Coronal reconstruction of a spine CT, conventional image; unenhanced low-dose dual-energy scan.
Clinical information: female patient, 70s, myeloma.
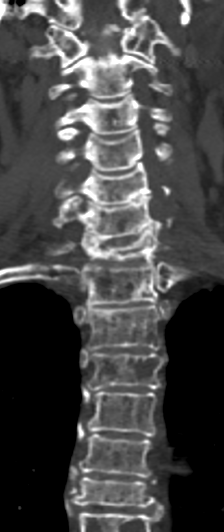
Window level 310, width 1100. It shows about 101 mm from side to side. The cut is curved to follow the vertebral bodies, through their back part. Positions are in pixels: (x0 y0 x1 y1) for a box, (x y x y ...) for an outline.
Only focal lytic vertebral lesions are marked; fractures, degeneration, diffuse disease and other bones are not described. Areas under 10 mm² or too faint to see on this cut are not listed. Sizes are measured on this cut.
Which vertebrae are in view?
The image shows C1 to T7.
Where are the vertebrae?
C1: (29 16 170 68)
C2: (48 25 172 99)
C3: (55 93 172 134)
C4: (57 124 171 171)
C5: (55 162 167 205)
C6: (54 191 171 238)
C7: (50 214 159 260)
T1: (84 258 156 304)
T2: (90 305 159 349)
T3: (90 353 161 389)
T4: (88 392 156 435)
T5: (79 435 150 476)
T6: (75 478 152 507)
T7: (79 514 150 531)
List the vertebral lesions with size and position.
- Focal lytic lesion, 5 mm, at (140 39 146 49).
- Focal lytic lesion, 5 mm, at (123 66 132 76).
- Focal lytic lesion, 9 mm, at (105 109 117 128).
- Focal lytic lesion, 6 mm, at (116 219 126 231).
- Focal lytic lesion, 10 mm, at (97 274 112 296).
- Focal lytic lesion, 6 mm, at (145 331 156 342).
- Focal lytic lesion, 9 mm, at (100 360 117 376).
- Focal lytic lesion, 13 mm, at (129 359 157 378).
- Focal lytic lesion, 6 mm, at (114 452 120 465).
- Focal lytic lesion, partly visible, seen as 2 separate areas, (120 519 143 531) and (86 518 100 531).